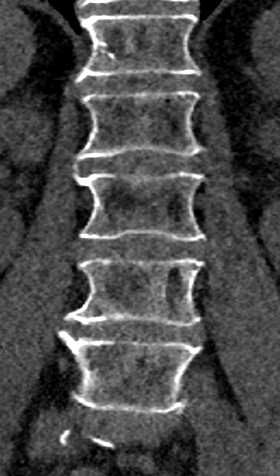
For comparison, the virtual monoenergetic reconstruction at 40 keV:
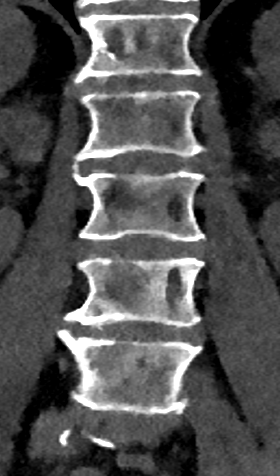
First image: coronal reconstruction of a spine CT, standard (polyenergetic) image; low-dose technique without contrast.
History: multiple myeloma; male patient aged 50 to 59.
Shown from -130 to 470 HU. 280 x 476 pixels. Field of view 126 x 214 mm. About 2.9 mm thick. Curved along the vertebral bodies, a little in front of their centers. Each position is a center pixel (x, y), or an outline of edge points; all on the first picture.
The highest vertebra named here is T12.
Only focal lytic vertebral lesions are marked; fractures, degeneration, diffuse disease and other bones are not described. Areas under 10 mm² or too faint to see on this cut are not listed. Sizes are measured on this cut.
Levels shown: T12 to L5.
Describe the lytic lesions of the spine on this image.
[{"label": "lytic lesion", "size": "16 x 9 mm", "location": "seen as 2 separate areas, of which the first was measured, center (115, 43) and center (142, 37)"},
{"label": "lytic lesion", "size": "12 x 7 mm", "location": "center (175, 208)"},
{"label": "lytic lesion", "size": "5 x 3 mm", "location": "center (97, 311)"},
{"label": "lytic lesion", "size": "18 x 8 mm", "location": "center (174, 288)"},
{"label": "lytic lesion", "size": "5 x 3 mm", "location": "center (140, 361)"}]